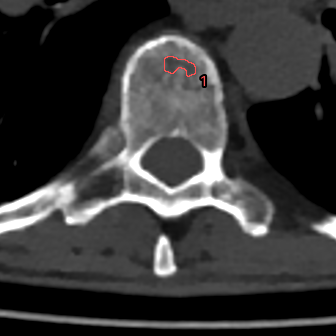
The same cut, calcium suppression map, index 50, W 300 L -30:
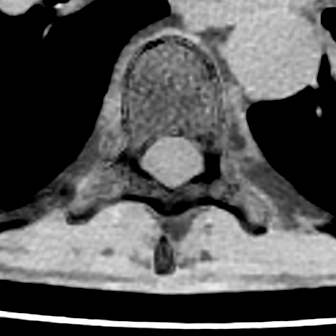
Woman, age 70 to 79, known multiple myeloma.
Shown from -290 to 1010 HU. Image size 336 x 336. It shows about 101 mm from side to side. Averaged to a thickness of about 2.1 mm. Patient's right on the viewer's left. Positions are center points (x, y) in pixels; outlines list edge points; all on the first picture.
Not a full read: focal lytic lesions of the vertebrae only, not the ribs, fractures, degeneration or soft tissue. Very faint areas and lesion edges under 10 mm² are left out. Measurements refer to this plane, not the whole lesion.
Top picture: axial CT of the spine, zoomed in, 40 keV virtual monoenergetic image; low-dose, no contrast.
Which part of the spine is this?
Thoracic spine.
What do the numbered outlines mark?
1. Focal osteolytic lesion, 10 mm, outline (168, 57) (192, 64) (194, 72) (188, 75) (187, 70) (181, 66) (172, 72) (166, 70) (165, 59).